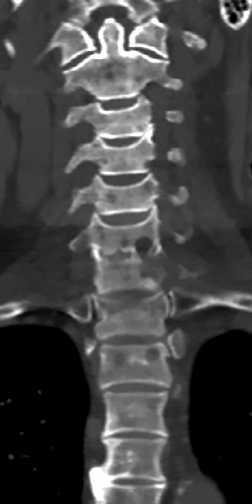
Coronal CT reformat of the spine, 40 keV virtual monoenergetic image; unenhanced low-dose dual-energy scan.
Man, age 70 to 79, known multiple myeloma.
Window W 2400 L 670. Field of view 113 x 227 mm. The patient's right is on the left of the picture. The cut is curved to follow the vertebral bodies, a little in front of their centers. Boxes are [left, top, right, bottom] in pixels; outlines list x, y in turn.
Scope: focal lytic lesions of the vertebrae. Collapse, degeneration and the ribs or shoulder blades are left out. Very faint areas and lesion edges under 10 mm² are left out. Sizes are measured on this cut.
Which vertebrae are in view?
Levels shown: C1 to T5.
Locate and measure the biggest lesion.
14 x 8 mm osteolytic lesion, in 2 parts (size of the first), outline [157, 257, 165, 258, 169, 265, 167, 267, 155, 267, 155, 277, 143, 277, 140, 274, 147, 262, 156, 261] and [136, 237, 154, 257].
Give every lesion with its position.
5 x 3 mm osteolytic lesion, at [103, 71, 113, 78].
14 x 8 mm osteolytic lesion, in 2 parts (size of the first), outline [157, 257, 165, 258, 169, 265, 167, 267, 155, 267, 155, 277, 143, 277, 140, 274, 147, 262, 156, 261] and [136, 237, 154, 257].
6 x 4 mm osteolytic lesion, at [114, 354, 123, 365].
6 x 5 mm osteolytic lesion, at [146, 349, 158, 359].
4 x 3 mm osteolytic lesion, at [116, 492, 124, 499].